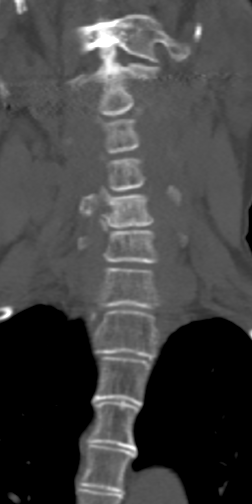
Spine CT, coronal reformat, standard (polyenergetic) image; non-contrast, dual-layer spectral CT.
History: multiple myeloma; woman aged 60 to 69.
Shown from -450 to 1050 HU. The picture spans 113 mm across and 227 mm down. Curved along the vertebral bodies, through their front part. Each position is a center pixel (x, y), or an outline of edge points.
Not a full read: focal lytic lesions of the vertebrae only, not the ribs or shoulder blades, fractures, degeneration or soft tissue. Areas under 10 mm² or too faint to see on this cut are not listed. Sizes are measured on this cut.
The image shows C1 to T5.
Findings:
[{"label": "lytic lesion", "size": "5 x 3 mm", "location": "center (117, 247)"},
{"label": "lytic lesion", "size": "14 x 4 mm", "location": "center (146, 334)"},
{"label": "lytic lesion", "size": "14 x 8 mm", "location": "outline (126, 363) (129, 364) (131, 369) (131, 373) (128, 376) (135, 382) (133, 390) (130, 393) (126, 390) (123, 392) (119, 391) (119, 380) (123, 376) (123, 373) (119, 368) (120, 365)"},
{"label": "lytic lesion", "size": "11 x 6 mm", "location": "center (117, 419)"},
{"label": "lytic lesion", "size": "14 x 9 mm", "location": "outline (100, 452) (109, 455) (109, 458) (105, 461) (109, 470) (108, 481) (96, 481) (93, 478) (89, 479) (91, 473) (97, 466) (95, 460)"}]